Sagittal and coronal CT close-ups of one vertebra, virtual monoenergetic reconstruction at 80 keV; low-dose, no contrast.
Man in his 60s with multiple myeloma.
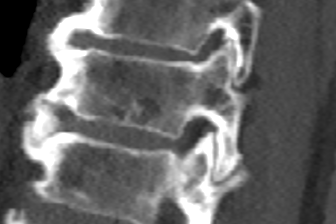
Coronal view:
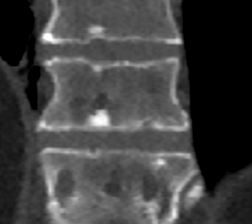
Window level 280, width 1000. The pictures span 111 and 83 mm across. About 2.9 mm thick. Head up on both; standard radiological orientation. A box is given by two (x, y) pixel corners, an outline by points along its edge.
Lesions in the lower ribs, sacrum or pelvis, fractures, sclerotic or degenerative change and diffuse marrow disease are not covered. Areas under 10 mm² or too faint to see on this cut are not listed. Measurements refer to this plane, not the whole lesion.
The pictures show the thoracic spine.
Centered on T11. Also in view: T10 and T12.
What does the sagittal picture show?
5 mm osteolytic lesion, at (112, 107)-(123, 118). 9 mm osteolytic lesion, at (137, 98)-(159, 122). Osteolytic lesion, 6 mm, at (171, 69)-(187, 84). Osteolytic lesion, 7 mm, at (62, 172)-(82, 187).
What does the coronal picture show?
Osteolytic lesion, 12 mm, at (69, 94)-(105, 121). 10 mm osteolytic lesion, at (54, 172)-(74, 198). Osteolytic lesion, 7 mm, seen as 2 separate areas, of which the first was measured, (143, 177)-(157, 198) and (161, 187)-(169, 214).
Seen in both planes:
Sagittal (137, 98)-(159, 122) matches coronal (69, 94)-(105, 121); AP 7 mm, transverse 12 mm, craniocaudal 9 mm.